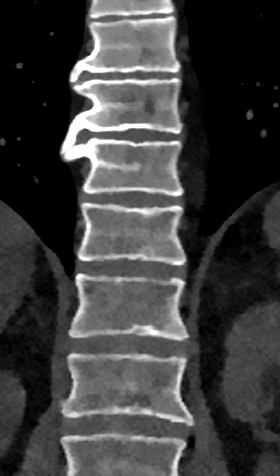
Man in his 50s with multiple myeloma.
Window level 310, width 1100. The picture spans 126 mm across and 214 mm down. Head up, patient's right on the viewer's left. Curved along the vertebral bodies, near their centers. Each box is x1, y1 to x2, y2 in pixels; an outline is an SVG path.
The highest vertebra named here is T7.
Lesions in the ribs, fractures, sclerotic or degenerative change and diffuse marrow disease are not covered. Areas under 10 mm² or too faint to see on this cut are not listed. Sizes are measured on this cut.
Coronal reconstruction of a spine CT, virtual monoenergetic reconstruction at 40 keV; low-dose, no contrast.
The image shows T7 to L2.
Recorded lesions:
Focal lytic lesion, 10 x 5 mm, at x1=120 y1=111 x2=140 y2=121.
Focal lytic lesion, 9 x 5 mm, at x1=143 y1=96 x2=155 y2=114.